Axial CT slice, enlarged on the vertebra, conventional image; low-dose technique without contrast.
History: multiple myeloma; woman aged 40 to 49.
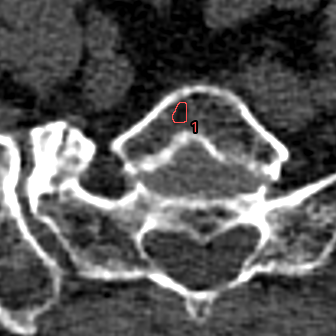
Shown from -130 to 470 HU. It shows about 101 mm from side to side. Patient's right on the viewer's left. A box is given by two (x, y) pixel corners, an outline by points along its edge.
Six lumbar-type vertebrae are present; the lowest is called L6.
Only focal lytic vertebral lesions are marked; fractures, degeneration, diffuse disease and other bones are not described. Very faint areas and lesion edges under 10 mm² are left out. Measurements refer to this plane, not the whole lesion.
Region: lumbar spine.
The slice passes through L6.
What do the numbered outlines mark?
1. Focal lytic lesion, 6 x 4 mm, at (173, 103)-(185, 121).